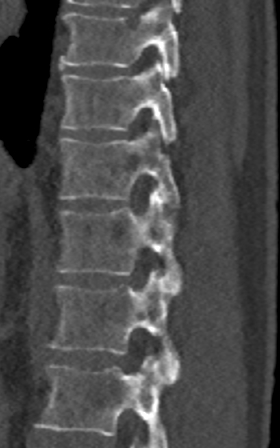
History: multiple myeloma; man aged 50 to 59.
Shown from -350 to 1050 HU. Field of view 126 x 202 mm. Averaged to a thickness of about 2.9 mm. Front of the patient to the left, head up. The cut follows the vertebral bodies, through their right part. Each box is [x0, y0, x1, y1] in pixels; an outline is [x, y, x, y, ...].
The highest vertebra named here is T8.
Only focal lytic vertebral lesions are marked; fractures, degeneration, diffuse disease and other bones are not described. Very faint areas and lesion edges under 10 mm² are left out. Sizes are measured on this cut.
Spine CT, sagittal reformat, standard (polyenergetic) image; non-contrast, dual-layer spectral CT.
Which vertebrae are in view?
Vertebrae in view: T8 to L2.
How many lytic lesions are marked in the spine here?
Seven focal osteolytic lesions.
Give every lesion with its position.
7 by 6 mm focal osteolytic lesion, at [126, 16, 138, 29].
5 by 2 mm focal osteolytic lesion, at [70, 171, 75, 181].
6 by 3 mm focal osteolytic lesion, at [96, 178, 109, 185].
16 by 7 mm focal osteolytic lesion, outline [128, 155, 136, 155, 140, 157, 142, 161, 135, 169, 129, 171, 120, 165, 112, 175, 111, 169, 107, 167, 107, 164, 117, 163, 123, 165, 126, 162, 126, 157]; about 40 HU inside.
5 by 2 mm focal osteolytic lesion, at [85, 225, 90, 235].
9 by 6 mm focal osteolytic lesion, at [111, 220, 123, 240]; about 10 HU inside.
10 by 7 mm focal osteolytic lesion, at [87, 392, 105, 408]; about 40 HU inside.